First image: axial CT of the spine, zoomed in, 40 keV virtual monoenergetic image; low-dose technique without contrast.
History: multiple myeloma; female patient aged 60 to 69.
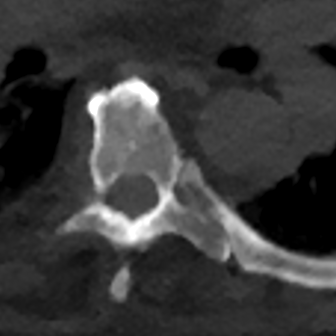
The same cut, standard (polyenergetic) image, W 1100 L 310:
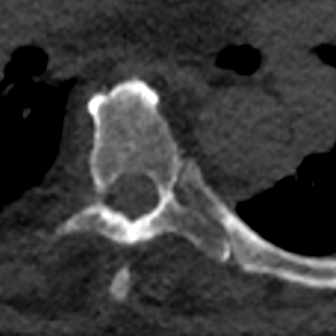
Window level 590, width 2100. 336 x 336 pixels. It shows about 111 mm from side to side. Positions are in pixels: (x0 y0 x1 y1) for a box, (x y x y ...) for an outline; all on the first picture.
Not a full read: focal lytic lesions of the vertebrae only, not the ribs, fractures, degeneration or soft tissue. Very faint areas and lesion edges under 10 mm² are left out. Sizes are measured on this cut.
Region: thoracic spine.
The slice cuts parts of T5 and T6.
Lesions:
No lytic lesion is recorded on this cut.